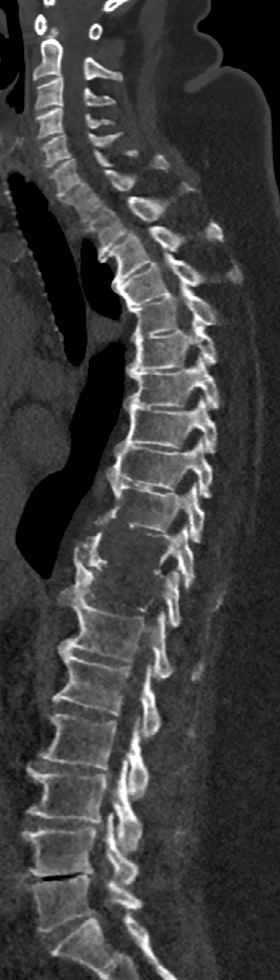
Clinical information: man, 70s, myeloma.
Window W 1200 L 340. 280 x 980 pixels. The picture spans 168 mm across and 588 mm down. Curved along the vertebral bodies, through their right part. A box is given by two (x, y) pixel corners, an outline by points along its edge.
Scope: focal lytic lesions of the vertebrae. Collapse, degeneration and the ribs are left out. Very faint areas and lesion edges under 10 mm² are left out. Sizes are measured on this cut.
Sagittal CT reformat of the spine, conventional reconstruction; low-dose technique without contrast.
Levels shown: C1 to L5.
Findings:
9 mm focal lytic lesion, at (144, 339)-(155, 352); mean about 100 HU. 19 mm focal lytic lesion, at (122, 450)-(145, 479); mean about 50 HU. 19 mm focal lytic lesion, at (117, 490)-(136, 518); mean about 20 HU. Focal lytic lesion, 50 mm, outline (112, 530) (158, 538) (166, 546) (152, 570) (153, 577) (145, 591) (148, 600) (141, 599) (138, 605) (110, 599) (103, 592) (97, 592) (102, 589) (100, 584) (113, 585) (112, 578) (99, 576) (109, 561) (108, 556) (100, 555) (97, 549) (107, 531); mean about 20 HU. 15 mm focal lytic lesion, at (57, 739)-(75, 758); mean about 30 HU.
In all, five focal lytic lesions on this image. The largest measures 50 mm.